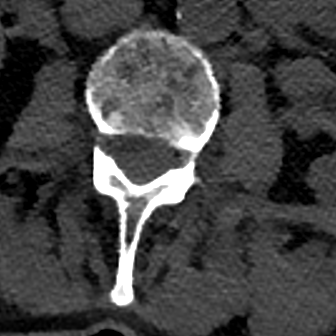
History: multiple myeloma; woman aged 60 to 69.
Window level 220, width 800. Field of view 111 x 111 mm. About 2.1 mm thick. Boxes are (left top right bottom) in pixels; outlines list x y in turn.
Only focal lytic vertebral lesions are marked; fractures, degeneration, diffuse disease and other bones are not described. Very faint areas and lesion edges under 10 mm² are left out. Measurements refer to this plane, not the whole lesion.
Axial CT of the spine, zoomed in, 40 keV virtual monoenergetic image; non-contrast, dual-layer spectral CT.
The slice lies in the lumbar spine.
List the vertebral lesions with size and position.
9 x 6 mm focal lytic lesion, at (102 97 121 118).
Total: one focal lytic lesion.